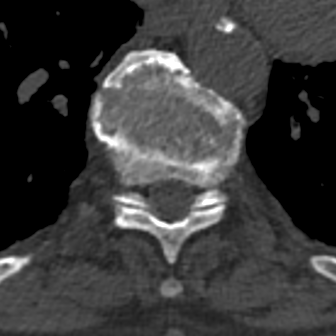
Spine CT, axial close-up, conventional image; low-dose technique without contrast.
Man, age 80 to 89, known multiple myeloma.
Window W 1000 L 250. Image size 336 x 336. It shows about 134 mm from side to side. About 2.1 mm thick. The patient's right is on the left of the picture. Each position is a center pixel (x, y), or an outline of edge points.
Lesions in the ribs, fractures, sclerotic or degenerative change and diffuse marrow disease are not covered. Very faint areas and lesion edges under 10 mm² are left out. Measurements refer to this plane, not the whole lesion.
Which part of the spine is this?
Thoracic spine.
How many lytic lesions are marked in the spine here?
No focal lytic lesion is marked on this image.